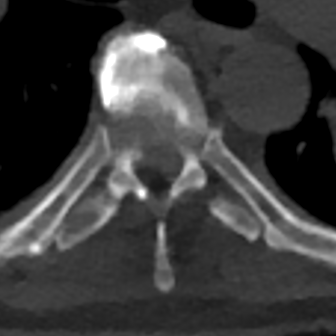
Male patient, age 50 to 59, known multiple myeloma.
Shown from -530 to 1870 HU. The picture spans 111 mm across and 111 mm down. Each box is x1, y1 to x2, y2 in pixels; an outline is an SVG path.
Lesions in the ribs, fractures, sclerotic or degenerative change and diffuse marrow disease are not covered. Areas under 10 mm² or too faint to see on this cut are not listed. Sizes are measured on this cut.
Spine CT, axial close-up, virtual monoenergetic reconstruction at 40 keV; low-dose technique without contrast.
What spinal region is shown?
Region: thoracic spine.
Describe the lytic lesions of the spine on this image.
No lytic lesion was outlined on this cut.